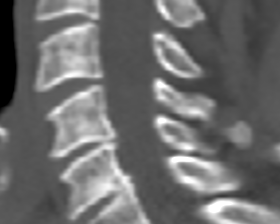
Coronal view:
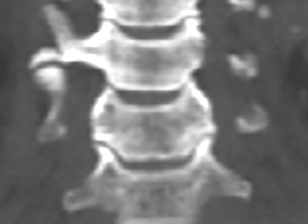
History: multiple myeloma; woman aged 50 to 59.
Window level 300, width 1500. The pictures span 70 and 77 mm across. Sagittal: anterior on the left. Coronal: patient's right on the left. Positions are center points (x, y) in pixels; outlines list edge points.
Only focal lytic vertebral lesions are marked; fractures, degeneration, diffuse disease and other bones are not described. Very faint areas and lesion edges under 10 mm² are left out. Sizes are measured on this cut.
Two enlarged CT reformats of a vertebra, sagittal then coronal, standard (polyenergetic) image; low-dose technique without contrast.
Cervical and thoracic spine.
The pictures are centered on C5. Also in view: C3, C4, C6, C7 and T1.
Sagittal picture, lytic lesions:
No lytic lesion was outlined on this cut.
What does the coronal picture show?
No lytic lesion is recorded on this cut.